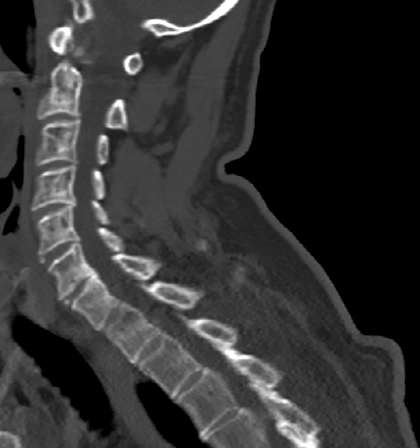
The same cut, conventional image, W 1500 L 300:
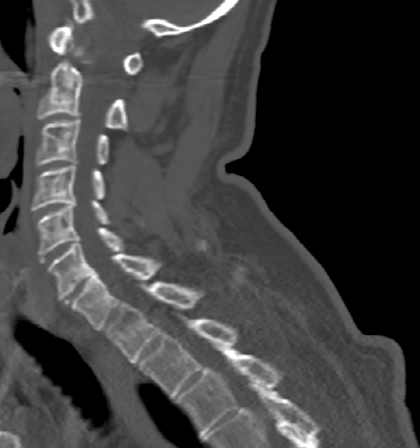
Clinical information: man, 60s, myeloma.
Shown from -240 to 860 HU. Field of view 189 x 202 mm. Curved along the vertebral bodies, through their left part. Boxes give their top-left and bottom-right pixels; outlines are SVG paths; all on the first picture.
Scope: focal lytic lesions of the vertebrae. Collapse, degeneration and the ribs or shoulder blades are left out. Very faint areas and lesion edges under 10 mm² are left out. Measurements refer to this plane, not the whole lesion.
First image: sagittal reconstruction of a spine CT, monoenergetic 80 keV image; non-contrast, dual-layer spectral CT.
The image shows C1 to T5.
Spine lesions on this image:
Focal lytic lesion, 5 by 3 mm, at x1=49 y1=128 x2=60 y2=134. Focal lytic lesion, 6 by 2 mm, at x1=65 y1=171 x2=70 y2=183. Focal lytic lesion, 4 by 3 mm, at x1=57 y1=263 x2=66 y2=269. 7 by 5 mm focal lytic lesion, at x1=123 y1=312 x2=134 y2=323.
In all, four focal lytic lesions on this image.